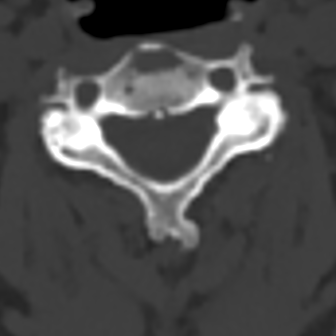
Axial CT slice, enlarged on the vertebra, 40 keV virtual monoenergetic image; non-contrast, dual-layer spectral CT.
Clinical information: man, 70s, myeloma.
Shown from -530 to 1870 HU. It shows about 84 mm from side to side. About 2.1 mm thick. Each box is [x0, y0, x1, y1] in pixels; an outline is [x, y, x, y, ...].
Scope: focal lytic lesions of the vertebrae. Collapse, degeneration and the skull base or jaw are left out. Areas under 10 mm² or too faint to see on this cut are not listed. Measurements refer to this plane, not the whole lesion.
Cervical spine.
Level: C4.
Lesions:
Focal osteolytic lesion, 12 x 5 mm, at [133, 52, 181, 71].
Total: one focal osteolytic lesion.